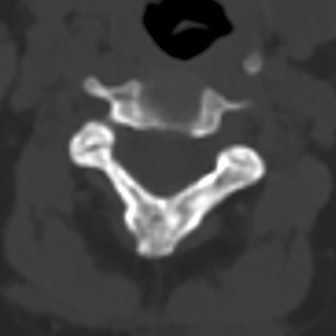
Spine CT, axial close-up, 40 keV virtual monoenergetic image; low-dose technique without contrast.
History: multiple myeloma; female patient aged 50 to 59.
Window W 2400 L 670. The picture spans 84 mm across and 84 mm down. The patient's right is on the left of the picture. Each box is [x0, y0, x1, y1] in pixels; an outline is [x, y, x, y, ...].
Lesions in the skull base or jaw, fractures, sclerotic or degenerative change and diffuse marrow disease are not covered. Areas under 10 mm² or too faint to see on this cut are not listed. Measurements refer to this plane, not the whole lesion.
Levels in the slice: C2 and C3.
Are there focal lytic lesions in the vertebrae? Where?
No lytic lesion was outlined on this cut.